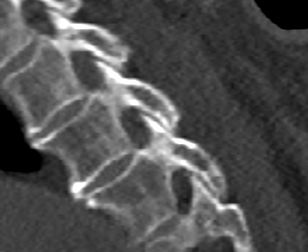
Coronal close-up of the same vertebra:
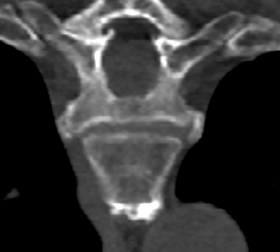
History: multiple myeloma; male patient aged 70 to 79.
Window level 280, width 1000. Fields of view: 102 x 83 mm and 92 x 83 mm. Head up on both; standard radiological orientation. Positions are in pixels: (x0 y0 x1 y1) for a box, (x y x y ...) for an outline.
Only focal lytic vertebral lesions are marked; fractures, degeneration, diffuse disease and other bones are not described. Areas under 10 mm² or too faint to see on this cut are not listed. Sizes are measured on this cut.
Spine CT, one level in sagittal and coronal reformats, conventional image; non-contrast, dual-layer spectral CT.
Region: thoracic spine.
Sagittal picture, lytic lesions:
| Label | Size on this cut | Position |
|---|---|---|
| lytic lesion | 1.3 x 0.9 cm | outline (67 127 76 129 78 134 86 138 92 136 94 138 87 142 83 150 75 150 72 155 69 153 71 147 62 139 56 139 56 136 64 132) |
| lytic lesion | 1.3 x 0.3 cm | (102 189 142 197) |
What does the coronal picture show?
| Label | Size on this cut | Position |
|---|---|---|
| lytic lesion | 1.0 x 0.6 cm | outline (155 143 166 144 168 151 160 162 162 169 156 172 151 170 149 163 149 150) |
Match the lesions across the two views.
Sagittal (56 127 94 155) matches coronal (149 143 168 172).